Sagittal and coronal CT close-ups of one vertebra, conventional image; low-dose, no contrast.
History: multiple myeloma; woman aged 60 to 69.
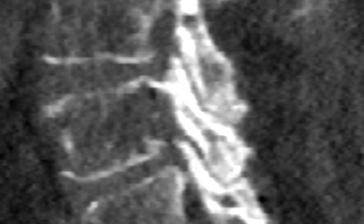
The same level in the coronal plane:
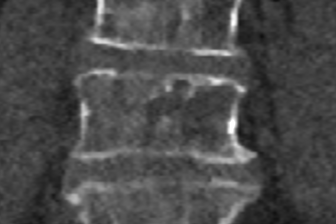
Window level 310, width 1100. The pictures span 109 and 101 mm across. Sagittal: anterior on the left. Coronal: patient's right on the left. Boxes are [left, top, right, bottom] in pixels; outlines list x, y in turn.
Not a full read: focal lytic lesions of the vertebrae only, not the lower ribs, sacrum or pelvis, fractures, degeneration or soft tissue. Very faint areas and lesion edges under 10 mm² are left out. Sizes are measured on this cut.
Lumbar spine.
The pictures are centered on L4. Neighbors in view: L3 and L5.
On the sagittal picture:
18 mm lytic lesion, in 2 parts (size of the first), [81, 8, 132, 57] and [59, 6, 74, 25]. 30 mm lytic lesion, outline [143, 86, 153, 89, 158, 95, 158, 109, 153, 111, 147, 106, 143, 110, 141, 148, 132, 146, 125, 150, 112, 141, 105, 141, 83, 152, 75, 148, 89, 125, 101, 122, 118, 100]. Partly shown lytic lesion, at [101, 202, 135, 223].
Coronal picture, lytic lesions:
7 mm lytic lesion, at [101, 14, 116, 37]. Partly shown lytic lesion, in 2 parts, [195, 0, 233, 48] and [168, 17, 179, 32]. Lytic lesion, 28 mm, outline [177, 80, 187, 82, 181, 90, 185, 99, 192, 98, 201, 87, 208, 90, 213, 86, 229, 86, 233, 91, 221, 144, 211, 146, 199, 137, 186, 138, 178, 120, 167, 115, 147, 126, 147, 103, 169, 95]. Partly shown lytic lesion, at [124, 212, 145, 223]. Lytic lesion, partly shown, at [191, 196, 217, 223].
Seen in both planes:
Sagittal [75, 86, 158, 152] matches coronal [146, 80, 233, 146]; AP 25 mm, transverse 26 mm, craniocaudal 20 mm.